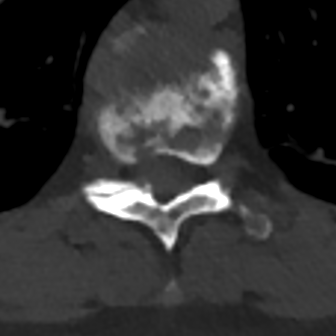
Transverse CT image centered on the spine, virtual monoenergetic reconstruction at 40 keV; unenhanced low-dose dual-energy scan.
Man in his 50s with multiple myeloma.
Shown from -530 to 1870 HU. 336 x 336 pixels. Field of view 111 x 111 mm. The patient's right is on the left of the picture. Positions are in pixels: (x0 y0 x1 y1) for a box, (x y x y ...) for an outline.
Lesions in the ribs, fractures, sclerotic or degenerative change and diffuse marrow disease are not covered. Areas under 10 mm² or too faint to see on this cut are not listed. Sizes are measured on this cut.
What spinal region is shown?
The slice lies in the thoracic spine.
Levels in the slice: T11 and T12.
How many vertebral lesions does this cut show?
Two focal lytic lesions.
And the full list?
- Focal lytic lesion, 13 mm, outline (134 126 140 128 155 126 156 135 147 139 140 148 120 142 119 135 130 133).
- Focal lytic lesion, 12 mm, outline (187 126 194 126 200 132 197 144 190 148 170 148 166 139 173 137).